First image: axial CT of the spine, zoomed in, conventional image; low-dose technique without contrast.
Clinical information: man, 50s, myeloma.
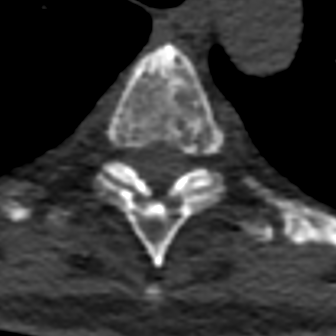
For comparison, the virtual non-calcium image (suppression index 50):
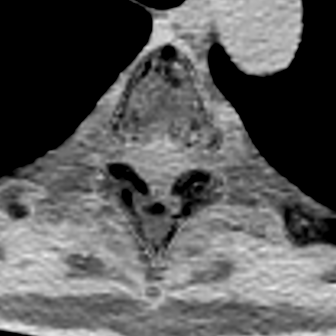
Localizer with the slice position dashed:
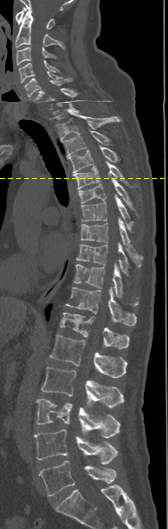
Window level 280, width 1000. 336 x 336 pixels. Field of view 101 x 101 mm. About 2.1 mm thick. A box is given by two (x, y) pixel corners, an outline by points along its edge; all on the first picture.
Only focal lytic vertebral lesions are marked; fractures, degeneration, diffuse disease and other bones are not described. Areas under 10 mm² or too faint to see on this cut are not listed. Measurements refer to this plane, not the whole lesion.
The slice cuts parts of T5 and T6.
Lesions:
[{"label": "focal osteolytic lesion", "size": "14 x 9 mm", "location": "(126, 73)-(167, 116)", "density": "mean about 190 HU"},
{"label": "focal osteolytic lesion", "size": "6 x 4 mm", "location": "(175, 91)-(193, 103)"},
{"label": "focal osteolytic lesion", "size": "7 x 3 mm", "location": "seen as 2 separate areas, of which the first was measured, (178, 121)-(190, 142) and (195, 129)-(209, 149)"}]